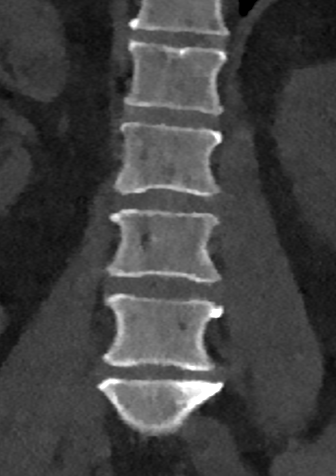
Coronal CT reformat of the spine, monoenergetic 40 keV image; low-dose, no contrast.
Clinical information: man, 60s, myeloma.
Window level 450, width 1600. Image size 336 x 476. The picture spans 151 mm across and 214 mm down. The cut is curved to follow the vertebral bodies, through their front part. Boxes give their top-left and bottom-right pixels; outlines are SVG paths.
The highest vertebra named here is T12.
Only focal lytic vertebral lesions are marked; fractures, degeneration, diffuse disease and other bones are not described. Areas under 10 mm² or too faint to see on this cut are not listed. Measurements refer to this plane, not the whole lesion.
Vertebrae in view: T12 to L5.
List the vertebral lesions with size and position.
9 mm osteolytic lesion, at x1=141 y1=230 x2=151 y2=249.
In all, one osteolytic lesion on this image.